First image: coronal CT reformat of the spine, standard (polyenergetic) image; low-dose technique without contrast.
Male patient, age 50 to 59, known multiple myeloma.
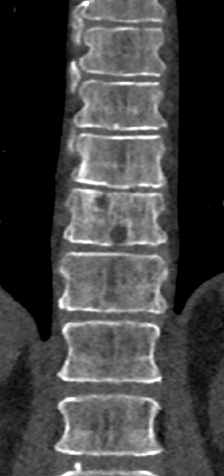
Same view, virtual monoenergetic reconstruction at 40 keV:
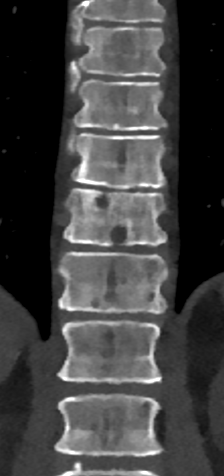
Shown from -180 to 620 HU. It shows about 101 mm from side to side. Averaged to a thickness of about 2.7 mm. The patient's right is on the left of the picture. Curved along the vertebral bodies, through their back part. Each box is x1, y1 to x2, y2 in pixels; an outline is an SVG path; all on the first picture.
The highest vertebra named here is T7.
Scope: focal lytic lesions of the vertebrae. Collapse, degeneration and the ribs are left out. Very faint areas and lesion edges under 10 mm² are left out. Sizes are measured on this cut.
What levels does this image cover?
The image shows T7 to L3.
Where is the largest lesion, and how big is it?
Focal osteolytic lesion, 14 x 4 mm, at x1=105 y1=266 x2=116 y2=297.
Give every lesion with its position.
- Focal osteolytic lesion, 10 x 4 mm, at x1=117 y1=142 x2=126 y2=163.
- Focal osteolytic lesion, 10 x 7 mm, at x1=111 y1=226 x2=126 y2=246.
- Focal osteolytic lesion, 14 x 4 mm, at x1=105 y1=266 x2=116 y2=297.